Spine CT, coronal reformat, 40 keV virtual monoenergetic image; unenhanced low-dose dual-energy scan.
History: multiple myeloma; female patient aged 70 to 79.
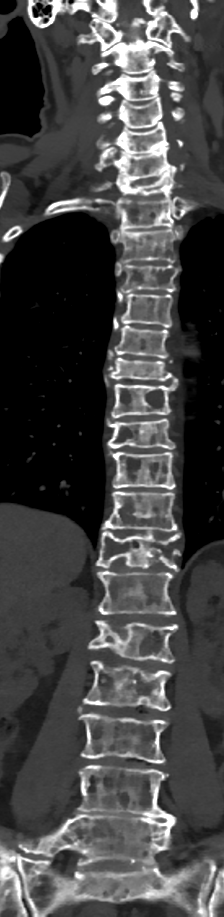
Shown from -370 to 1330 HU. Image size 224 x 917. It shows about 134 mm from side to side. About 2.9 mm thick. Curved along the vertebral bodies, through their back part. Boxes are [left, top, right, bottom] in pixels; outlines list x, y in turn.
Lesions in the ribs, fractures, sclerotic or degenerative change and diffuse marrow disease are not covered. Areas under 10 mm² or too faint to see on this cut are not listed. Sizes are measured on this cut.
The image shows C1 to L5.
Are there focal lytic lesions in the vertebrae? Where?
- Osteolytic lesion, 6 x 4 mm, at [148, 49, 154, 57].
- Osteolytic lesion, 9 x 7 mm, at [131, 82, 143, 96].
- Osteolytic lesion, 6 x 4 mm, at [142, 164, 150, 173].
- Osteolytic lesion, 10 x 7 mm, at [128, 207, 139, 222].
- Osteolytic lesion, 5 x 5 mm, at [164, 249, 172, 257].
- Osteolytic lesion, 9 x 7 mm, at [130, 271, 143, 282].
- Osteolytic lesion, 12 x 8 mm, at [153, 270, 173, 284].
- Osteolytic lesion, 8 x 4 mm, at [148, 299, 154, 312].
- Osteolytic lesion, 6 x 3 mm, at [141, 339, 145, 348].
- Osteolytic lesion, 15 x 12 mm, seen as 2 separate areas, of which the first was measured, [145, 389, 164, 410] and [120, 388, 130, 406].
- Osteolytic lesion, 12 x 9 mm, at [114, 426, 132, 442].
- Osteolytic lesion, 7 x 2 mm, at [151, 434, 154, 444].
- Osteolytic lesion, 18 x 11 mm, at [120, 456, 140, 481].
- Osteolytic lesion, 11 x 6 mm, seen as 3 separate areas, of which the first was measured, [149, 463, 158, 479], [160, 463, 167, 473] and [159, 478, 166, 483].
- Osteolytic lesion, 17 x 10 mm, at [118, 497, 135, 524].
- Osteolytic lesion, 6 x 3 mm, at [165, 497, 169, 506].
- Osteolytic lesion, 16 x 12 mm, seen as 2 separate areas, of which the first was measured, [103, 538, 125, 559] and [151, 542, 174, 561].
- Osteolytic lesion, 13 x 6 mm, at [109, 579, 118, 600].
- Osteolytic lesion, 8 x 6 mm, at [146, 594, 157, 604].
- Osteolytic lesion, 5 x 3 mm, at [106, 636, 114, 641].
- Osteolytic lesion, 18 x 13 mm, at [139, 631, 163, 655].
- Osteolytic lesion, 17 x 8 mm, at [99, 671, 112, 699].
- Osteolytic lesion, 17 x 12 mm, outline [135, 673, 139, 673, 141, 678, 145, 682, 151, 684, 152, 688, 149, 694, 135, 694, 136, 689, 133, 686, 125, 688, 125, 685, 135, 685, 137, 683, 135, 679, 131, 679, 131, 676, 133, 676].
- Osteolytic lesion, 14 x 8 mm, seen as 4 separate areas, of which the first was measured, [89, 718, 102, 739], [142, 727, 154, 743], [115, 723, 128, 737] and [109, 745, 115, 750].
- Osteolytic lesion, 20 x 8 mm, seen as 4 separate areas, of which the first was measured, [139, 778, 151, 810], [102, 776, 120, 789], [117, 792, 128, 807] and [87, 775, 96, 792].
- Osteolytic lesion, 6 x 3 mm, at [76, 830, 82, 838].